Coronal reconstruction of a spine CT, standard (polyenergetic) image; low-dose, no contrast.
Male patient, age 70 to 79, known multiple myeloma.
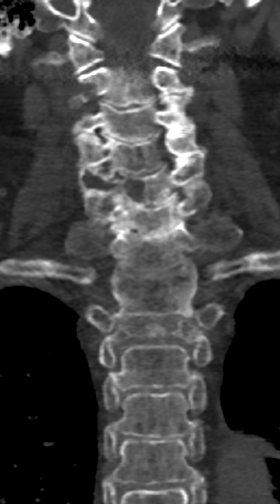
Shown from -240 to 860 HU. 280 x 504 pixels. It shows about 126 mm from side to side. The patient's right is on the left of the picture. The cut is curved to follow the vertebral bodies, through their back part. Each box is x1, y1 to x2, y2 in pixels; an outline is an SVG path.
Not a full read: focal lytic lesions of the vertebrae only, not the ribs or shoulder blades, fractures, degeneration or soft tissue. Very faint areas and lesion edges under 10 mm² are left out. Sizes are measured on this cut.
Vertebrae in view: C1 to T6.
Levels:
C1: x1=46 y1=23 x2=218 y2=72
C2: x1=70 y1=67 x2=191 y2=107
C3: x1=72 y1=93 x2=194 y2=140
C4: x1=75 y1=128 x2=205 y2=176
C5: x1=78 y1=155 x2=203 y2=204
C6: x1=82 y1=181 x2=212 y2=235
C7: x1=65 y1=217 x2=242 y2=268
T1: x1=111 y1=258 x2=196 y2=316
T2: x1=114 y1=308 x2=197 y2=341
T3: x1=117 y1=344 x2=192 y2=389
T4: x1=115 y1=393 x2=190 y2=437
T5: x1=113 y1=440 x2=192 y2=484
T6: x1=121 y1=488 x2=186 y2=503
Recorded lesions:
1.4 x 0.8 cm osteolytic lesion, outline M126 180H137L142 182V196L140 200L130 196L124 187L113 186L122 185Z.